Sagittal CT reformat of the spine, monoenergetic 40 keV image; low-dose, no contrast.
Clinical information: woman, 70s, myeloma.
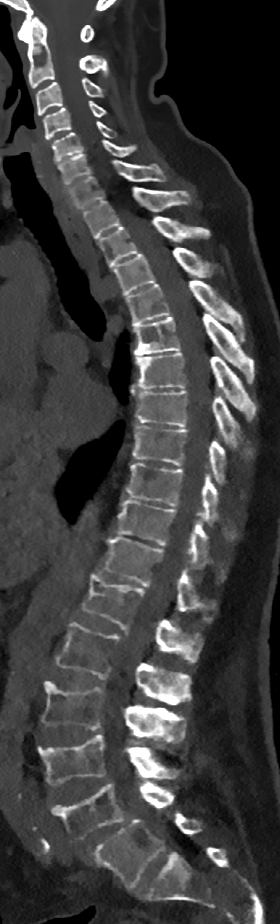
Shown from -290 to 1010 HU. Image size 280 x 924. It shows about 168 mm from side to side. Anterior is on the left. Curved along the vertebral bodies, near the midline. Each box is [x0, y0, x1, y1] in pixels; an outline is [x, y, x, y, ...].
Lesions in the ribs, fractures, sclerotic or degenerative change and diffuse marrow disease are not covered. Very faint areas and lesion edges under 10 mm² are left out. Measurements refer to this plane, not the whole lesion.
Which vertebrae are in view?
The image shows C1 to L5.
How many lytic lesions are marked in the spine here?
Nine lytic lesions.
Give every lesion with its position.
Lytic lesion, 13 x 8 mm, at [33, 47, 46, 66].
Lytic lesion, 9 x 4 mm, at [105, 245, 112, 257].
Lytic lesion, 8 x 6 mm, at [151, 301, 163, 311].
Lytic lesion, 18 x 11 mm, outline [161, 326, 164, 326, 170, 334, 167, 337, 166, 343, 161, 343, 158, 341, 144, 342, 142, 330, 149, 327, 154, 327, 159, 339, 163, 340, 164, 336, 161, 334].
Lytic lesion, 9 x 5 mm, at [143, 473, 156, 481].
Lytic lesion, 7 x 5 mm, at [93, 582, 102, 591].
Lytic lesion, 10 x 5 mm, at [50, 694, 65, 701].
Lytic lesion, 12 x 9 mm, at [95, 793, 110, 811].
Lytic lesion, 12 x 9 mm, at [132, 829, 147, 847].